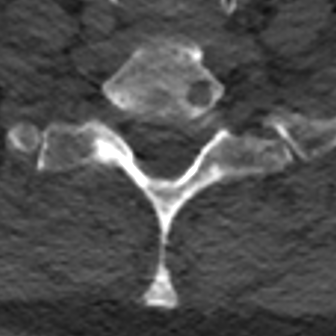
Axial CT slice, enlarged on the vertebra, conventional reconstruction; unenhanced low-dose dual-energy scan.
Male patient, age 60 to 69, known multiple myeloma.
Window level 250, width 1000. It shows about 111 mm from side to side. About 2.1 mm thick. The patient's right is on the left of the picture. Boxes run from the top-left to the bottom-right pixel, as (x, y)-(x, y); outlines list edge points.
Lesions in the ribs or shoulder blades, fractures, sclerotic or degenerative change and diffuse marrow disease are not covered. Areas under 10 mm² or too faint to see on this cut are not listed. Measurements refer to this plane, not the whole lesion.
Cervical and thoracic spine.
The slice cuts parts of C7 and T1.
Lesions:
Focal osteolytic lesion, 1.0 x 0.8 cm, at (186, 79)-(211, 104).